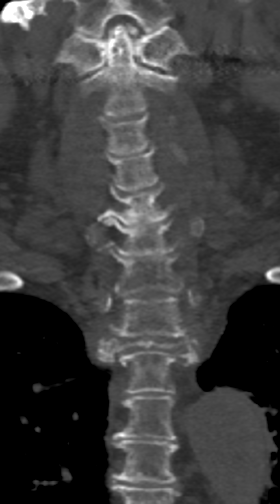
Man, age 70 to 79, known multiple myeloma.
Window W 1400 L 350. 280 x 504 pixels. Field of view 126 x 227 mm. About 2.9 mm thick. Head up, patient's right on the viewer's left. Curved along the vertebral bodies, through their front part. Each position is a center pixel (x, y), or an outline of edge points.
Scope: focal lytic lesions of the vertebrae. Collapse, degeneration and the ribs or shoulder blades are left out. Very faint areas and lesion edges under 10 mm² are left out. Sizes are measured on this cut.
Coronal reconstruction of a spine CT, standard (polyenergetic) image; low-dose technique without contrast.
Vertebrae in view: C1 to T6.
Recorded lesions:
- Focal osteolytic lesion, 6 x 4 mm, at center (128, 176).